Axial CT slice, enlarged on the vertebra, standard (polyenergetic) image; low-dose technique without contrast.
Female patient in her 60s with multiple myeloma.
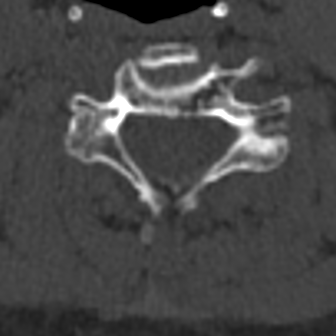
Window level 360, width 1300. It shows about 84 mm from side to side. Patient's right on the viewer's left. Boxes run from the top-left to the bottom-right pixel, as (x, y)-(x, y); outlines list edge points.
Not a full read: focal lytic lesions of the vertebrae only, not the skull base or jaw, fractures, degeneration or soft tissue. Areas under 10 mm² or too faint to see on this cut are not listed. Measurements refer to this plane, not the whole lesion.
Cervical spine.
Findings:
11 mm osteolytic lesion, outline (212, 83) (216, 84) (216, 94) (206, 100) (198, 99) (193, 110) (182, 110) (182, 106) (195, 93) (208, 89).